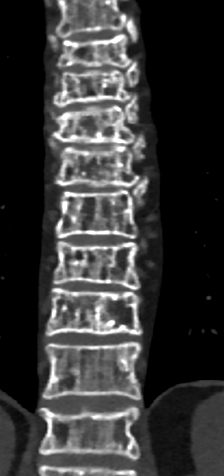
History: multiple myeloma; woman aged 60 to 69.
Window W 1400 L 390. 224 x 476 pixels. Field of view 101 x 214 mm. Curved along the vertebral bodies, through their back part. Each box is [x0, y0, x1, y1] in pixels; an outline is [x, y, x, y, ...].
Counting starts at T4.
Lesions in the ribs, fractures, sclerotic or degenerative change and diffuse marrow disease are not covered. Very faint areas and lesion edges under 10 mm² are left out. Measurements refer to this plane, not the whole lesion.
Coronal CT reformat of the spine, 40 keV virtual monoenergetic image; low-dose technique without contrast.
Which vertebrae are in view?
Vertebrae in view: T4 to L2.
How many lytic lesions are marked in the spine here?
14 focal lytic lesions.
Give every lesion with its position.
Focal lytic lesion, 6 x 3 mm, seen as 2 separate areas, of which the first was measured, [77, 4, 84, 16] and [107, 17, 118, 25].
Focal lytic lesion, 7 x 5 mm, at [74, 47, 88, 57].
Focal lytic lesion, 6 x 3 mm, at [109, 48, 118, 59].
Focal lytic lesion, 10 x 5 mm, seen as 2 separate areas, of which the first was measured, [80, 79, 95, 94] and [104, 87, 116, 94].
Focal lytic lesion, 10 x 6 mm, seen as 2 separate areas, of which the first was measured, [80, 116, 96, 136] and [104, 127, 113, 135].
Focal lytic lesion, 10 x 8 mm, seen as 3 separate areas, of which the first was measured, [78, 157, 96, 177], [65, 168, 72, 179] and [102, 159, 111, 167].
Focal lytic lesion, 4 x 3 mm, at [121, 153, 127, 162].
Focal lytic lesion, 6 x 3 mm, at [121, 173, 133, 180].
Focal lytic lesion, 15 x 6 mm, seen as 4 separate areas, of which the first was measured, [81, 197, 94, 229], [103, 202, 112, 216], [63, 216, 70, 226] and [126, 224, 133, 233].
Focal lytic lesion, 14 x 7 mm, seen as 3 separate areas, of which the first was measured, [111, 248, 127, 278], [65, 251, 81, 260] and [101, 267, 107, 278].
Focal lytic lesion, 16 x 13 mm, seen as 2 separate areas, of which the first was measured, [102, 298, 132, 327] and [56, 300, 79, 324].
Focal lytic lesion, 8 x 6 mm, seen as 3 separate areas, of which the first was measured, [59, 373, 75, 389], [114, 367, 126, 379] and [67, 359, 77, 368].
Focal lytic lesion, 11 x 7 mm, at [54, 422, 68, 445].
Focal lytic lesion, 11 x 5 mm, at [115, 419, 125, 442].